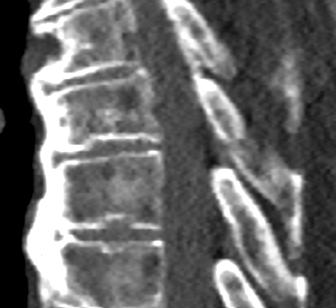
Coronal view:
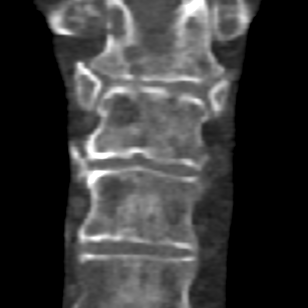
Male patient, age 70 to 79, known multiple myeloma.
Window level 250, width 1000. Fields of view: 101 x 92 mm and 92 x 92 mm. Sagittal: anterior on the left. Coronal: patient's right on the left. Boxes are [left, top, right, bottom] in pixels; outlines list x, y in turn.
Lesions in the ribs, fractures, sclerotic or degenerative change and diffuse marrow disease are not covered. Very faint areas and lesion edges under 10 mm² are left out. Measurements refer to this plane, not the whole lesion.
Spine CT, one level in sagittal and coronal reformats, standard (polyenergetic) image; non-contrast, dual-layer spectral CT.
Region: thoracic spine.
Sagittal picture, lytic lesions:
0.5 x 0.4 cm focal lytic lesion, at [89, 27, 105, 40]. 0.5 x 0.5 cm focal lytic lesion, at [122, 33, 137, 49]. 0.7 x 0.6 cm focal lytic lesion, seen as 2 separate areas, of which the first was measured, [119, 87, 137, 109] and [116, 121, 143, 132]. Focal lytic lesion, 1.6 x 0.6 cm, at [69, 167, 91, 221]. Focal lytic lesion, 0.5 x 0.4 cm, at [141, 203, 153, 220]. Focal lytic lesion, 0.7 x 0.4 cm, at [145, 255, 157, 275].
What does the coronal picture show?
Focal lytic lesion, 0.4 x 0.4 cm, at [125, 47, 139, 61]. Focal lytic lesion, 1.0 x 0.9 cm, seen as 2 separate areas, of which the first was measured, [107, 95, 139, 126] and [132, 129, 157, 146]. Focal lytic lesion, 1.2 x 0.7 cm, at [101, 177, 125, 216]. Focal lytic lesion, 0.7 x 0.5 cm, at [166, 201, 184, 224]. Focal lytic lesion, partly visible, at [78, 261, 112, 307]. Focal lytic lesion, partly visible, outline [164, 269, 173, 276, 174, 287, 180, 295, 174, 307, 162, 307, 169, 298, 169, 294, 159, 282].
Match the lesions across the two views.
The lesion at [122, 33, 137, 49] (sagittal) is the one at [125, 47, 139, 61] (coronal): 5 mm front to back, 4 mm side to side, 5 mm tall.